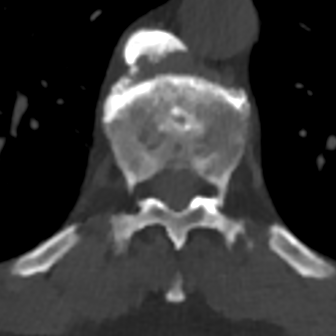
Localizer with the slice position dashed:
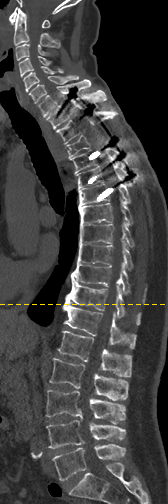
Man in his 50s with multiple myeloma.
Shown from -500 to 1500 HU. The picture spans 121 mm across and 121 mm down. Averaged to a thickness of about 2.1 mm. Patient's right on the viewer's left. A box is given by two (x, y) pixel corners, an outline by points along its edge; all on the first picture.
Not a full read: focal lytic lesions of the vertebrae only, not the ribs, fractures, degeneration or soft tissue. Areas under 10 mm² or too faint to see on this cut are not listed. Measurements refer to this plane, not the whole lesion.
First image: spine CT, axial close-up, virtual monoenergetic reconstruction at 40 keV; low-dose, no contrast.
The slice cuts parts of T10 and T11.
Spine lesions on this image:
Focal lytic lesion, 0.9 x 0.5 cm, at (139, 128)-(157, 149).